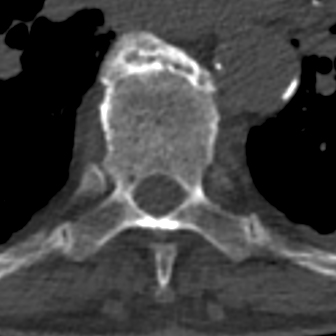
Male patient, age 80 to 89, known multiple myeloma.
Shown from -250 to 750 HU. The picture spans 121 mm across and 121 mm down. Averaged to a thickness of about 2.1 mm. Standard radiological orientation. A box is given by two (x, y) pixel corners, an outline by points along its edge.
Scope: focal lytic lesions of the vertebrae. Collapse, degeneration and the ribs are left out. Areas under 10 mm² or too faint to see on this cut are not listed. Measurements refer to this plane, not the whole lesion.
Axial CT of the spine, zoomed in, conventional image; low-dose technique without contrast.
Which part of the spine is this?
Thoracic spine.
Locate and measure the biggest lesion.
No lytic lesion was outlined on this cut.